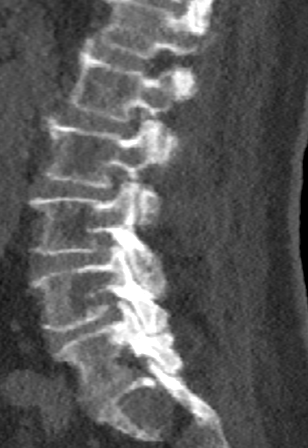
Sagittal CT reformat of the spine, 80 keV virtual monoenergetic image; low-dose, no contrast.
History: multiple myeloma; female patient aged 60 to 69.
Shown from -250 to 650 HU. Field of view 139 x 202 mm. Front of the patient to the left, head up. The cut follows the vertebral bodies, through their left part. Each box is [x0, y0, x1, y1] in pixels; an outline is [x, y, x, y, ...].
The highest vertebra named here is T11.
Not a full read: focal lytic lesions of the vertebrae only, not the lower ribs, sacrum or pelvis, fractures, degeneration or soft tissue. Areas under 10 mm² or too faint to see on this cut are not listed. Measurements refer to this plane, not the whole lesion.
The image shows T11 to L5.
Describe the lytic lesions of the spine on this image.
25 by 17 mm focal lytic lesion, outline [97, 68, 100, 75, 105, 75, 107, 72, 126, 75, 127, 85, 133, 88, 131, 97, 116, 106, 93, 106, 89, 100, 81, 102, 82, 93, 87, 83, 91, 83, 94, 87, 95, 96, 98, 100, 113, 90, 99, 79, 96, 71]. 28 by 18 mm focal lytic lesion, outline [72, 135, 93, 136, 109, 140, 120, 150, 108, 160, 98, 164, 92, 172, 81, 175, 74, 171, 65, 175, 63, 174, 63, 166, 74, 159, 68, 150, 74, 141]. 24 by 20 mm focal lytic lesion, outline [61, 202, 64, 202, 64, 207, 69, 210, 70, 214, 76, 214, 80, 211, 80, 205, 78, 203, 74, 206, 72, 202, 90, 205, 90, 215, 94, 217, 98, 225, 86, 226, 85, 231, 88, 234, 83, 242, 88, 245, 87, 247, 84, 248, 72, 241, 65, 243, 64, 239, 59, 239, 57, 236, 50, 238, 50, 232, 54, 230, 54, 221, 60, 219, 56, 216, 56, 208]. 24 by 15 mm focal lytic lesion, at [68, 271, 112, 313]. Focal lytic lesion, 5 by 3 mm, at [102, 367, 109, 377].
Total: five focal lytic lesions. The largest measures 28 by 18 mm.